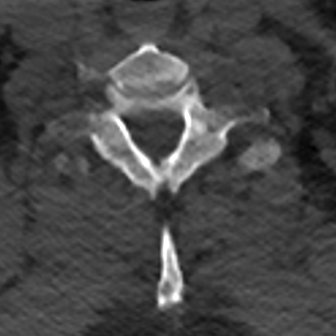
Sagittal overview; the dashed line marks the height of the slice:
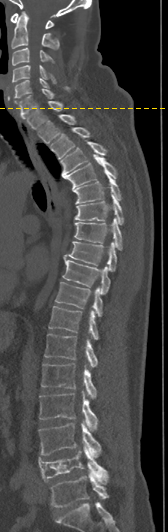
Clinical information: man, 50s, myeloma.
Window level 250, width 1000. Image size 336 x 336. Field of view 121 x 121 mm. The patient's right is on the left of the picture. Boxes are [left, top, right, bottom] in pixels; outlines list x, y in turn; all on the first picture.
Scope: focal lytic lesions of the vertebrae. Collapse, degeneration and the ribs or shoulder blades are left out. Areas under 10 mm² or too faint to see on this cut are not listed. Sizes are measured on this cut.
Top picture: spine CT, axial close-up, conventional reconstruction; non-contrast, dual-layer spectral CT.
Levels in the slice: C6, C7 and T1.
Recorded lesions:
No focal lytic lesion is marked on this image.